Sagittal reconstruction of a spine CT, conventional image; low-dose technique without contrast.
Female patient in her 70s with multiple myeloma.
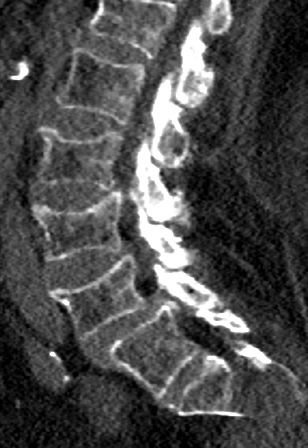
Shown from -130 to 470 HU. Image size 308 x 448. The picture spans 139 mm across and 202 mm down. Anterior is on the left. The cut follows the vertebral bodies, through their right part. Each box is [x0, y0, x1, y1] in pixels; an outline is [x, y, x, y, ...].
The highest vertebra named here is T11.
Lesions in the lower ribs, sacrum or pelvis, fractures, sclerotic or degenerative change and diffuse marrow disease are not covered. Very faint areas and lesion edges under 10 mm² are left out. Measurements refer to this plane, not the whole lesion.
The image shows T11 to L5.
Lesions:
| Finding | Size | Location |
|---|---|---|
| focal osteolytic lesion | 1.2 x 0.5 cm, mean about -40 HU | [78, 67, 92, 93] |